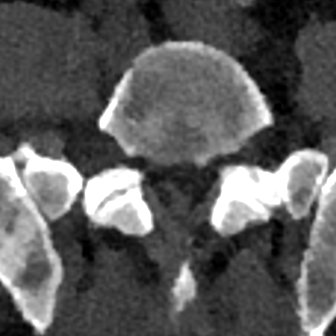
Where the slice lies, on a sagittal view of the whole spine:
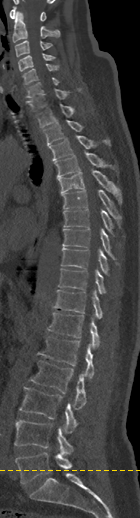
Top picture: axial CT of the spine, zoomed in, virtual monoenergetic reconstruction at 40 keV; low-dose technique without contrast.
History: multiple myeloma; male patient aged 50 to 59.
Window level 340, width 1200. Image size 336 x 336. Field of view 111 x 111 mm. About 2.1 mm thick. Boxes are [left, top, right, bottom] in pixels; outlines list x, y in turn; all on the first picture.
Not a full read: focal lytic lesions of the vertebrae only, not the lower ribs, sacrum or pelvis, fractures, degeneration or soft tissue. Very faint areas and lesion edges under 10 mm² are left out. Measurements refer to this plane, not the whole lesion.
The slice passes through L5.
Spine lesions on this image:
No lytic lesion is recorded on this cut.